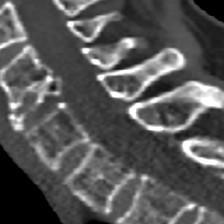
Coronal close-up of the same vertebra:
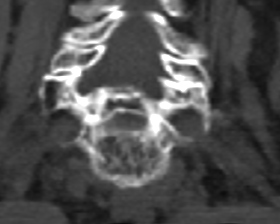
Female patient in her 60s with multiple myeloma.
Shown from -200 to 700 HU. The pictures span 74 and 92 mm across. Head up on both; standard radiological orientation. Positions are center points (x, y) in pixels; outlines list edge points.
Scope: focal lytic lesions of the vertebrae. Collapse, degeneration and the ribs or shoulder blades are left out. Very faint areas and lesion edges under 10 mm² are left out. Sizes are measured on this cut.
Two enlarged CT reformats of a vertebra, sagittal then coronal, standard (polyenergetic) image; low-dose, no contrast.
Cervical and thoracic spine.
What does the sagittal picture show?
15 x 10 mm osteolytic lesion, outline (60, 112) (69, 116) (73, 130) (79, 135) (69, 143) (61, 142) (54, 156) (51, 156) (47, 152) (48, 144) (43, 140) (40, 130) (45, 130) (56, 141) (59, 138) (59, 121) (56, 117); mean about 40 HU. Osteolytic lesion, 9 x 3 mm, at center (163, 206).
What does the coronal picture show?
19 x 12 mm osteolytic lesion, outline (107, 137) (115, 139) (118, 147) (129, 158) (128, 163) (132, 167) (136, 166) (131, 158) (132, 147) (136, 146) (144, 153) (154, 148) (156, 155) (153, 157) (146, 155) (139, 161) (144, 167) (141, 175) (135, 172) (111, 173) (109, 170) (118, 167) (122, 161) (115, 155) (106, 156) (101, 150) (99, 142); mean about 40 HU.
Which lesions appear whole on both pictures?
The lesion at center (59, 134) (sagittal) is the one at center (127, 156) (coronal).